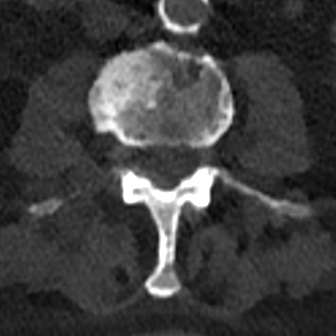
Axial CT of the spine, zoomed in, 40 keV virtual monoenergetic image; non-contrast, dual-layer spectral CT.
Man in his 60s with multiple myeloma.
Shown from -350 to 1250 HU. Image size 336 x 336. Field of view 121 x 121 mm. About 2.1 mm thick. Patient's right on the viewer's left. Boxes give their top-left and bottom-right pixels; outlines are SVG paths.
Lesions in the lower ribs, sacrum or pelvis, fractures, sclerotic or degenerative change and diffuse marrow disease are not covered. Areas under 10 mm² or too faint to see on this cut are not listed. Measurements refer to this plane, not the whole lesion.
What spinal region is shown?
Lumbar spine.
The vertebra's cross-section is at x1=30 y1=42 x2=307 y2=296.
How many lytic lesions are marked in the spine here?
One lytic lesion.
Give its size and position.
- Lytic lesion, 18 x 7 mm, seen as 4 separate areas, of which the first was measured, x1=159 y1=89 x2=177 y2=138, x1=173 y1=60 x2=199 y2=90, x1=208 y1=71 x2=220 y2=124 and x1=156 y1=53 x2=172 y2=69.